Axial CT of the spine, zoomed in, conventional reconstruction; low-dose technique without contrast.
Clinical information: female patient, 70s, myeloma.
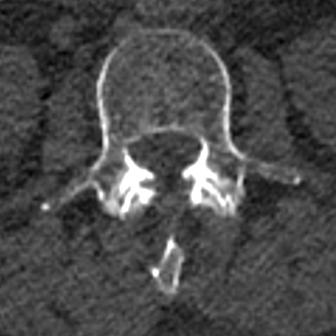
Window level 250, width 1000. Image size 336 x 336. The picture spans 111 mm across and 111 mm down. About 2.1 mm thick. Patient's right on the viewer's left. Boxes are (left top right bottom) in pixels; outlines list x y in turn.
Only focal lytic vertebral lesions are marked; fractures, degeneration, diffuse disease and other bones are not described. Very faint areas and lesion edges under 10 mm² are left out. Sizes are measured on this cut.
The slice lies in the lumbar spine.
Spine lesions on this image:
- 7 by 4 mm osteolytic lesion, at (159 105 171 124).
- 6 by 4 mm osteolytic lesion, at (165 52 180 64).
- 6 by 3 mm osteolytic lesion, at (226 161 236 179).